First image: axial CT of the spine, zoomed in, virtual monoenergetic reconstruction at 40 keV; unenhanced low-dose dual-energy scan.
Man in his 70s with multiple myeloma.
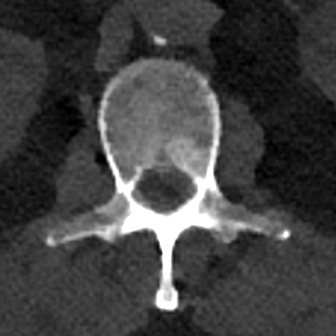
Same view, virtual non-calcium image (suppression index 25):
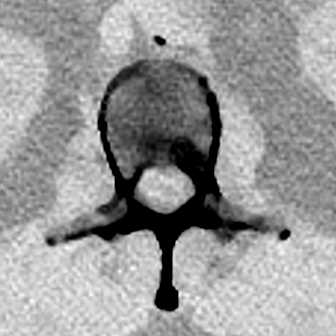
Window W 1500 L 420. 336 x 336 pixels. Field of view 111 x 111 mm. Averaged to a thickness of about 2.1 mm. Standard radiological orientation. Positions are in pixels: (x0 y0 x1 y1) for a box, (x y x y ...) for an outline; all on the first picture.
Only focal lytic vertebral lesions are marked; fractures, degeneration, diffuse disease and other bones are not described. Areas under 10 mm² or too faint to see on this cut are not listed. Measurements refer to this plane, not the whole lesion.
Region: lumbar spine.
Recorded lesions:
No focal lytic lesion is marked on this image.